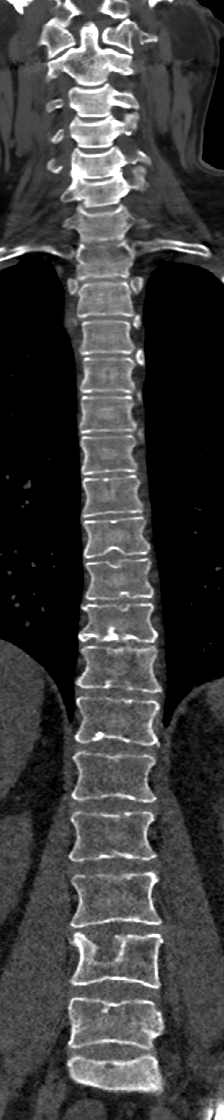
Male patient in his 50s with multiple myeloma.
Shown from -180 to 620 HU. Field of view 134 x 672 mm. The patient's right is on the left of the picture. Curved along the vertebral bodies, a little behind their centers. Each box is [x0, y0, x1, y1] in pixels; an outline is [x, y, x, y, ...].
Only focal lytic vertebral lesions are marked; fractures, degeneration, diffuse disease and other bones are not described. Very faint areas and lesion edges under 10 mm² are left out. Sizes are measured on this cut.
Coronal CT reformat of the spine, conventional image; unenhanced low-dose dual-energy scan.
The image shows C1 to L5.
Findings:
12 x 6 mm focal lytic lesion, at [68, 60, 84, 74]. 29 x 11 mm focal lytic lesion, at [80, 242, 128, 260]. 8 x 6 mm focal lytic lesion, at [127, 827, 139, 838]. 10 x 6 mm focal lytic lesion, at [87, 890, 97, 903].
Summary: four focal lytic lesions. The largest measures 29 x 11 mm.